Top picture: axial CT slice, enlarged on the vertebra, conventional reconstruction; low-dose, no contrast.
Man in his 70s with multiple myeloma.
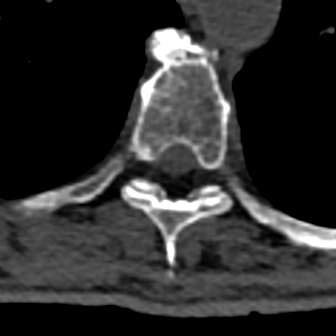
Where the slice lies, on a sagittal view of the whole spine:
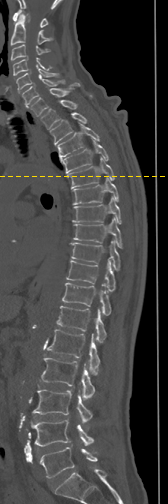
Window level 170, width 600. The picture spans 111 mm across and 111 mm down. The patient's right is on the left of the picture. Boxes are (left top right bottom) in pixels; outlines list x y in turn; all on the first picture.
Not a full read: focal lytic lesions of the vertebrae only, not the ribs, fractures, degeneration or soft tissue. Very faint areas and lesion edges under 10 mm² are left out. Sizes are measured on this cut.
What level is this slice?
This is T5.
T5 lies at (122 32 232 261).
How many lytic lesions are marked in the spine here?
No lytic lesion was outlined on this cut.